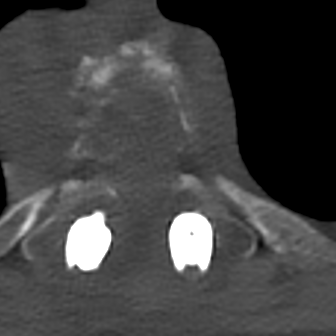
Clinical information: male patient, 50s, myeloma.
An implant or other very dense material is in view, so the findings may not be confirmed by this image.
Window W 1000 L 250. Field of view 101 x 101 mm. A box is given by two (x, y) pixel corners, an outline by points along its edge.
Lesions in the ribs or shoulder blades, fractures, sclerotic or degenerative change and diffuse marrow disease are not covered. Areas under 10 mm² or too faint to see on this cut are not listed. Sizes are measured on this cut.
Axial CT slice, enlarged on the vertebra, virtual monoenergetic reconstruction at 120 keV; non-contrast, dual-layer spectral CT.
Thoracic spine.
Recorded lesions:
No lytic lesion was outlined on this cut.